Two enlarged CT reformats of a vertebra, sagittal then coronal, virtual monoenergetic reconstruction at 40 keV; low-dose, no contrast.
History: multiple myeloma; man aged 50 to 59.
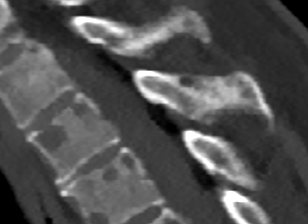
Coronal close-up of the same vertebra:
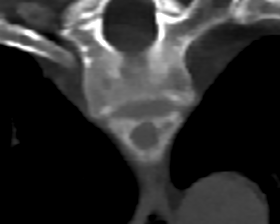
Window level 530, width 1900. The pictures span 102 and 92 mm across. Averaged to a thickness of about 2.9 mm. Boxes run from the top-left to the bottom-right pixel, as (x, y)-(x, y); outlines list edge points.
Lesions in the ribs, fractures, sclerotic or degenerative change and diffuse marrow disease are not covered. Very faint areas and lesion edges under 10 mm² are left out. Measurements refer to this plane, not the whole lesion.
The pictures show the thoracic spine.
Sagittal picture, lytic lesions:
Osteolytic lesion, 7 x 3 mm, at (3, 22)-(19, 35).
Osteolytic lesion, 10 x 8 mm, at (38, 125)-(66, 151).
Osteolytic lesion, 5 x 4 mm, at (73, 104)-(88, 116).
Osteolytic lesion, partly visible, at (89, 213)-(108, 223).
Osteolytic lesion, 5 x 4 mm, at (103, 166)-(116, 181).
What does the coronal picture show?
- Osteolytic lesion, 7 x 4 mm, at (171, 70)-(184, 90).
- Osteolytic lesion, 10 x 8 mm, at (130, 122)-(160, 149).
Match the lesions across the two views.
Sagittal (38, 125)-(66, 151) matches coronal (130, 122)-(160, 149).